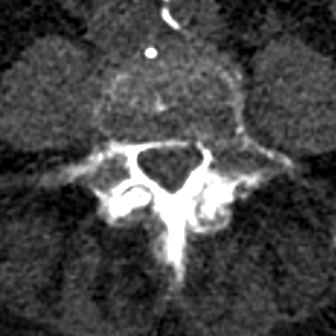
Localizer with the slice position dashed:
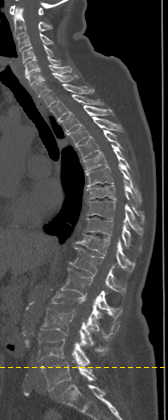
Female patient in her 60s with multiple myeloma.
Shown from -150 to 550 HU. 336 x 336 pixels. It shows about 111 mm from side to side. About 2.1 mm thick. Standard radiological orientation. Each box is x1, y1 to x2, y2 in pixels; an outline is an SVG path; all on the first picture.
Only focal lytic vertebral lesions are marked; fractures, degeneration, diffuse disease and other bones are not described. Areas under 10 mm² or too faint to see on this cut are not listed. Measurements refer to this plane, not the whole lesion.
First image: axial CT slice, enlarged on the vertebra, standard (polyenergetic) image; low-dose, no contrast.
Levels in the slice: L4 and L5.
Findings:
Focal lytic lesion, 10 by 8 mm, outline M226 107L231 111L229 120L233 127L231 131H218L209 116L213 109L222 110Z; about 20 HU inside.
Summary: one focal lytic lesion.